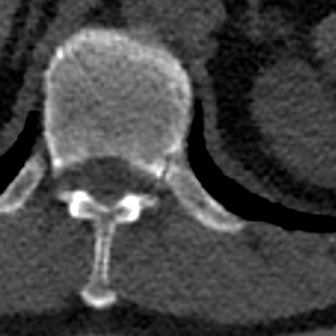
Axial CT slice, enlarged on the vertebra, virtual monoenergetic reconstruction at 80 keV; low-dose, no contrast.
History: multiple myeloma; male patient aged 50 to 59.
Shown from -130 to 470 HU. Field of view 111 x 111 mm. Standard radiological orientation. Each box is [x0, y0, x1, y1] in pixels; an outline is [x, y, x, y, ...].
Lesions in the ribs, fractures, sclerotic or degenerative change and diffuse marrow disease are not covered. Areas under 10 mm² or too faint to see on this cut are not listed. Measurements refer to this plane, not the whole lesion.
Thoracic spine.
Level: T12.
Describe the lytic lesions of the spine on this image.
No focal lytic lesion is marked on this image.